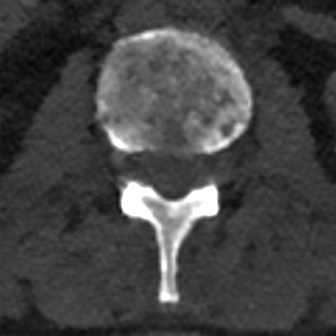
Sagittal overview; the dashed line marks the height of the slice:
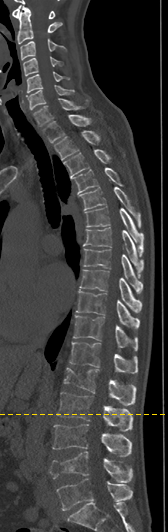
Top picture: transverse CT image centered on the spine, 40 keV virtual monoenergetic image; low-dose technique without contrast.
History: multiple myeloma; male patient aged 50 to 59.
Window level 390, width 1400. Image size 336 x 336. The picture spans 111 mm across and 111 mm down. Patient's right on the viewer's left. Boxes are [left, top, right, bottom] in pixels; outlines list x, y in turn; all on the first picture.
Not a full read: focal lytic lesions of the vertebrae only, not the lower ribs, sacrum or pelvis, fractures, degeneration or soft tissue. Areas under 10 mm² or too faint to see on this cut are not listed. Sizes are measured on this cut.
The slice passes through L2.
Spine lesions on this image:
Osteolytic lesion, 2.4 x 1.3 cm, outline [163, 84, 172, 86, 172, 107, 176, 107, 180, 113, 186, 131, 185, 147, 180, 150, 179, 155, 174, 153, 171, 157, 168, 154, 165, 155, 164, 149, 159, 146, 158, 124, 145, 124, 145, 113, 150, 110, 151, 102, 154, 112, 159, 108, 159, 90]. 1.6 x 1.0 cm osteolytic lesion, at [198, 77, 229, 125]. Osteolytic lesion, 0.7 x 0.4 cm, at [220, 118, 236, 136].
Summary: three osteolytic lesions. Largest: 2.4 x 1.3 cm.